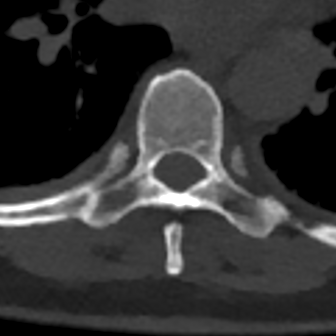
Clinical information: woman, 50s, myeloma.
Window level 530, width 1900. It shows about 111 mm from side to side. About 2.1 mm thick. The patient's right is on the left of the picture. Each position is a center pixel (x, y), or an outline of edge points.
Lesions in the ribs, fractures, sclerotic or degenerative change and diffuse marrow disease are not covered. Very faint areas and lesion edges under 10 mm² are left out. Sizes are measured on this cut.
Transverse CT image centered on the spine, virtual monoenergetic reconstruction at 40 keV; low-dose, no contrast.
The slice lies in the thoracic spine.
Lesions:
No lytic lesion was outlined on this cut.